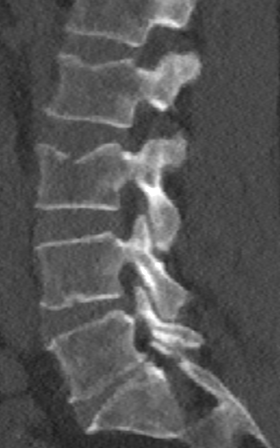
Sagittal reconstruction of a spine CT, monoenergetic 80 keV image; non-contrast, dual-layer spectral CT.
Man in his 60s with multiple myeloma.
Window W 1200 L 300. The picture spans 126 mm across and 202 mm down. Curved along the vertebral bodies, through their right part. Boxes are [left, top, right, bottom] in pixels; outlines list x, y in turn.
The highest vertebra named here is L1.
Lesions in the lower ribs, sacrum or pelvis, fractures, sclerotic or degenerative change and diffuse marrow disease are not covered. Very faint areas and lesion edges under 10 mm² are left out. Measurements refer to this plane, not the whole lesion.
Vertebrae in view: L1 to L5.
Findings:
- Focal lytic lesion, partly visible, at [86, 0, 107, 18].
- Focal lytic lesion, partly visible, at [125, 0, 147, 19].
- Focal lytic lesion, 18 x 8 mm, at [99, 76, 136, 94].